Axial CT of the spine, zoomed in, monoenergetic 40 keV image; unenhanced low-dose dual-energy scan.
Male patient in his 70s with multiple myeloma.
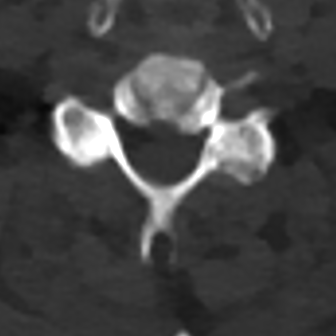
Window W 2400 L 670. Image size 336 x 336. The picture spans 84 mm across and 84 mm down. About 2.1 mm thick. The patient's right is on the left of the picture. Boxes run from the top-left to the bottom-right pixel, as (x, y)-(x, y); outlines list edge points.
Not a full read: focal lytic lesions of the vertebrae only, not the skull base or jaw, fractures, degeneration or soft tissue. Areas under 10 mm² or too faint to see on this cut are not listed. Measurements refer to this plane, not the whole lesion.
Region: cervical spine.
The vertebra's cross-section is at (52, 72)-(274, 258).
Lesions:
No lytic lesion is recorded on this cut.